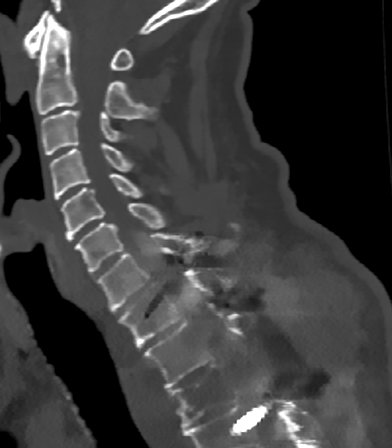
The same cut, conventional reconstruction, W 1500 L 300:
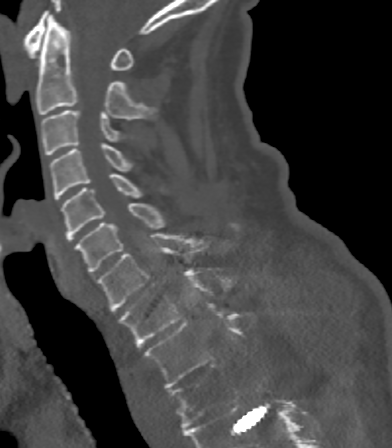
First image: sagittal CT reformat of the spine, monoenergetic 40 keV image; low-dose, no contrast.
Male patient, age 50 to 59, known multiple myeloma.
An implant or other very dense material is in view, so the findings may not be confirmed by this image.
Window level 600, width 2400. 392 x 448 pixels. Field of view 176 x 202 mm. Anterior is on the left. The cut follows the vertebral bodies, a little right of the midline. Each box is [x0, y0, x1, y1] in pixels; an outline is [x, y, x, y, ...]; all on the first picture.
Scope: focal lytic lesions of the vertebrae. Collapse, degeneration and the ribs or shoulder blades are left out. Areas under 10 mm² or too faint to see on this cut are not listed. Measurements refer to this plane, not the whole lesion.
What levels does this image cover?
The image shows C1 to T4.
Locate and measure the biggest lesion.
Osteolytic lesion, 7 by 5 mm, at [82, 196, 93, 210].
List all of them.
- Osteolytic lesion, 5 by 3 mm, at [57, 55, 63, 65].
- Osteolytic lesion, 7 by 5 mm, at [82, 196, 93, 210].